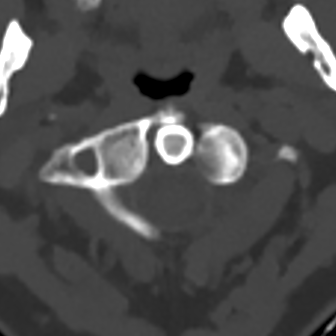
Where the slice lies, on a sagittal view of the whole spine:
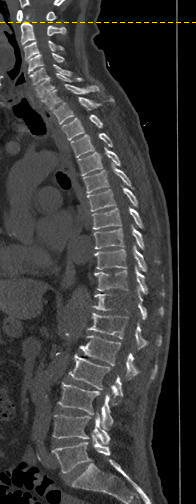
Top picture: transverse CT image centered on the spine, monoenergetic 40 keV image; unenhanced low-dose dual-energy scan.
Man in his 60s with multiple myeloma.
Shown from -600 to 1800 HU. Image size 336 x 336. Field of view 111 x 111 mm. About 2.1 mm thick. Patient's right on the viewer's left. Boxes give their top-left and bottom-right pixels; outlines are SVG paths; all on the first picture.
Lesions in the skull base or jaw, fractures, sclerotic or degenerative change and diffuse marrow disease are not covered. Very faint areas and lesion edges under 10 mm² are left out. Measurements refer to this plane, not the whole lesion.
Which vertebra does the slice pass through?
Levels in the slice: C1 and C2.
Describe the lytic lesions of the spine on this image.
No focal lytic lesion is marked on this image.